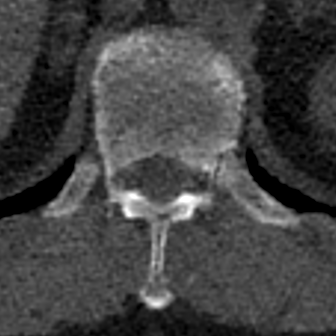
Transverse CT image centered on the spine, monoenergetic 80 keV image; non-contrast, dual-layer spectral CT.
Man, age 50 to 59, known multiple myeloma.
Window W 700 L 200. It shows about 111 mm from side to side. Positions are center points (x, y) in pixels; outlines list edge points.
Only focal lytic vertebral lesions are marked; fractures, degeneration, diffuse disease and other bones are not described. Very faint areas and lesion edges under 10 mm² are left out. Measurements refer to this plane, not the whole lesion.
Region: thoracic spine.
Recorded lesions:
No lytic lesion was outlined on this cut.